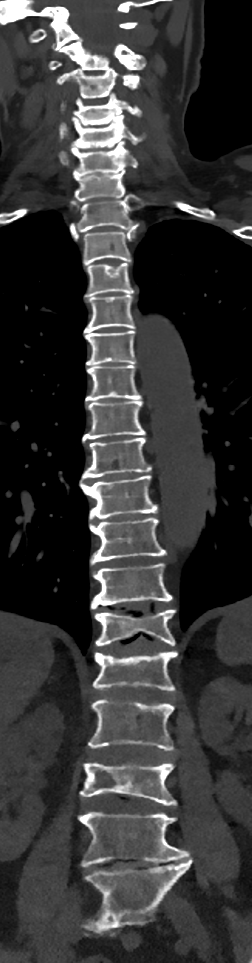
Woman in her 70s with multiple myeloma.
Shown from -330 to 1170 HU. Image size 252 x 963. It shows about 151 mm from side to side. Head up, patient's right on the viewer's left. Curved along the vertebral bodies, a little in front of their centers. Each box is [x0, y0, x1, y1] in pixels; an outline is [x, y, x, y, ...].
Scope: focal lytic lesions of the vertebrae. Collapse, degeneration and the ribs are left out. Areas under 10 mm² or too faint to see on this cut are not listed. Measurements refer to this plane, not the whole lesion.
Coronal CT reformat of the spine, monoenergetic 40 keV image; low-dose, no contrast.
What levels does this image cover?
Vertebrae in view: C1 to L5.
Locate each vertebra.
C1: [30, 21, 136, 48]; C2: [50, 42, 145, 69]; C3: [57, 68, 138, 98]; C4: [75, 94, 140, 125]; C5: [60, 115, 142, 147]; C6: [59, 142, 137, 176]; C7: [74, 172, 124, 201]; T1: [78, 201, 131, 231]; T2: [84, 233, 129, 263]; T3: [87, 263, 132, 296]; T4: [85, 295, 134, 331]; T5: [86, 331, 135, 364]; T6: [87, 366, 140, 399]; T7: [85, 402, 144, 438]; T8: [83, 438, 151, 477]; T9: [82, 476, 157, 517]; T10: [90, 519, 165, 563]; T11: [91, 564, 171, 608]; T12: [95, 610, 174, 644]; L1: [93, 652, 177, 689]; L2: [88, 700, 173, 749]; L3: [81, 764, 175, 804]; L4: [79, 813, 187, 865]; L5: [86, 862, 190, 929]
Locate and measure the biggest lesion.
16 x 7 mm focal lytic lesion, in 3 parts (size of the first), [94, 369, 106, 395], [113, 369, 120, 394] and [127, 382, 132, 394].
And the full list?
- 16 x 7 mm focal lytic lesion, in 3 parts (size of the first), [94, 369, 106, 395], [113, 369, 120, 394] and [127, 382, 132, 394].
- 6 x 3 mm focal lytic lesion, at [112, 460, 117, 468].
- 7 x 5 mm focal lytic lesion, at [136, 497, 143, 508].
- 14 x 9 mm focal lytic lesion, at [144, 667, 162, 683].
- 14 x 11 mm focal lytic lesion, at [92, 770, 115, 788].